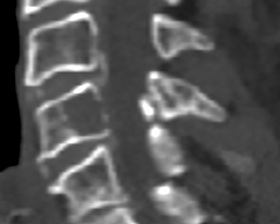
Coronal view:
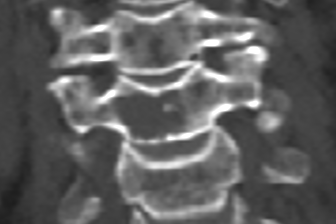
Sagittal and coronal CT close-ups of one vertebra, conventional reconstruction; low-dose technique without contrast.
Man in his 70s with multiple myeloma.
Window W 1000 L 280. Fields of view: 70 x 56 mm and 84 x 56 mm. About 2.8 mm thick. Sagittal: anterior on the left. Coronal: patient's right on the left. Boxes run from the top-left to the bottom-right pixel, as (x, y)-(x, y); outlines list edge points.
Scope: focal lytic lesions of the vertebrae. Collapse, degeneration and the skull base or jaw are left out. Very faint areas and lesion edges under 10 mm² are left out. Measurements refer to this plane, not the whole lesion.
Region: cervical spine.
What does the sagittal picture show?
12 mm focal osteolytic lesion, at (63, 93)-(103, 133); attenuation near 60 HU.
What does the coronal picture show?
- 8 mm focal osteolytic lesion, outline (154, 33) (160, 38) (159, 51) (170, 58) (162, 64) (152, 65) (145, 60).
- 18 mm focal osteolytic lesion, at (114, 92)-(181, 137); attenuation near 60 HU.
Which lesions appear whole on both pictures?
Sagittal (63, 93)-(103, 133) matches coronal (114, 92)-(181, 137); AP 10 mm, transverse 17 mm, craniocaudal 11 mm.